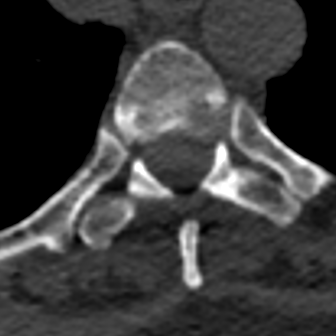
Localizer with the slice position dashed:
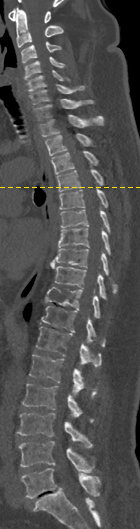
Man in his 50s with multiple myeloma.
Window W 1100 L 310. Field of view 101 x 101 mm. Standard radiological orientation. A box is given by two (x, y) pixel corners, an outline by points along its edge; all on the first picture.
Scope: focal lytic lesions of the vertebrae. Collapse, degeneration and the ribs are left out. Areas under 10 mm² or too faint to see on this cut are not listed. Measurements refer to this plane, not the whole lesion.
First image: axial CT of the spine, zoomed in, conventional image; low-dose technique without contrast.
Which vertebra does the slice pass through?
The slice cuts parts of T4 and T5.
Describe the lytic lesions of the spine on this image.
No focal lytic lesion is marked on this image.